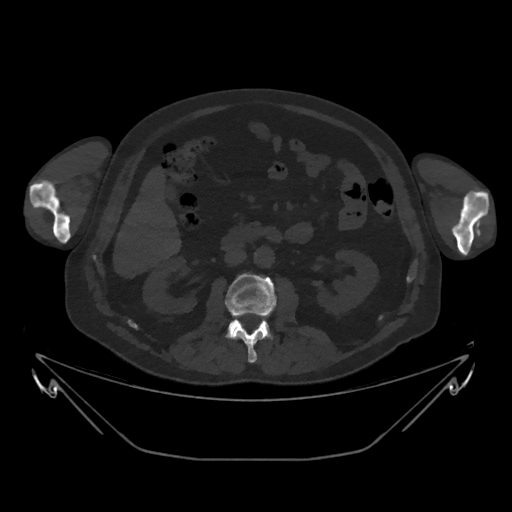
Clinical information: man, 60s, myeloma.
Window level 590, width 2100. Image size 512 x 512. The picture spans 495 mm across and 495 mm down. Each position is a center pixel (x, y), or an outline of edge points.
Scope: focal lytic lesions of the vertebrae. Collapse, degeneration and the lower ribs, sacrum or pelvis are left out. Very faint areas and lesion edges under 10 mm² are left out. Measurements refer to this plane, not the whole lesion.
CT, axial slice, full field of view, monoenergetic 40 keV image; low-dose, no contrast.
Lumbar spine.
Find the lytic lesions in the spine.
No lytic lesion is recorded on this cut.